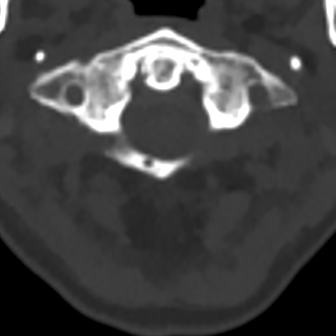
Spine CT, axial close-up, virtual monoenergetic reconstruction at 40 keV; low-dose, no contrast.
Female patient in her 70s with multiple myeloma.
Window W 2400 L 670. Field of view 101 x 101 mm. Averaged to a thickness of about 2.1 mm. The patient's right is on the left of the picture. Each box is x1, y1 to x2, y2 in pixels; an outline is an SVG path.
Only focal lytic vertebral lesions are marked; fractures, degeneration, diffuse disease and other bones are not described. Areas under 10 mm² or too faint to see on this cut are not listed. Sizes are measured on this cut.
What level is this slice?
Levels in the slice: C1 and C2.
Vertebra: x1=30 y1=31 x2=295 y2=176.
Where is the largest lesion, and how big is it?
No focal lytic lesion is marked on this image.